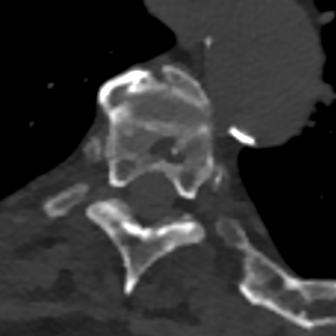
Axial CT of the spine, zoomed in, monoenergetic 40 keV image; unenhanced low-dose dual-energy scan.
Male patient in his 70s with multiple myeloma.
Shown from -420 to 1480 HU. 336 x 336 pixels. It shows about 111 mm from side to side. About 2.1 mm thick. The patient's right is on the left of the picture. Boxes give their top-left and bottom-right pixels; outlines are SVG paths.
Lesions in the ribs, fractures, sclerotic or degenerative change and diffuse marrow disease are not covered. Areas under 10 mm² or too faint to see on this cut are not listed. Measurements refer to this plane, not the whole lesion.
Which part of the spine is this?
Thoracic spine.
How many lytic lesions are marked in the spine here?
Three osteolytic lesions.
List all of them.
Osteolytic lesion, 0.6 x 0.3 cm, at x1=154 y1=65 x2=165 y2=82.
Osteolytic lesion, 0.6 x 0.4 cm, at x1=118 y1=160 x2=135 y2=176.
Osteolytic lesion, 1.3 x 0.8 cm, seen as 2 separate areas, of which the first was measured, x1=148 y1=136 x2=185 y2=162 and x1=180 y1=172 x2=194 y2=186.